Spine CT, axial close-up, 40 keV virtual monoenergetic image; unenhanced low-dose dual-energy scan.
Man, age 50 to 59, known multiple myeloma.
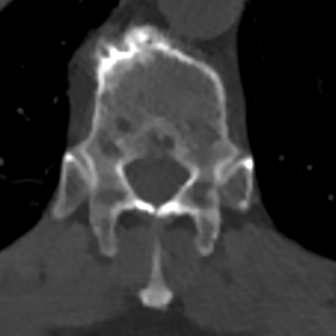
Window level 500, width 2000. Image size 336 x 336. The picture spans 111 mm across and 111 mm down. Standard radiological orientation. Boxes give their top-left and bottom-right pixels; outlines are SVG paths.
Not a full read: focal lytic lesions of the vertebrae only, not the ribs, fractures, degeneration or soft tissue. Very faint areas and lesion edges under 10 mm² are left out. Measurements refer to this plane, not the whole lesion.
Region: thoracic spine.
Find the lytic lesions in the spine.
| Label | Size on this cut | Position |
|---|---|---|
| focal lytic lesion | 7 mm | x1=101 y1=142 x2=121 y2=155 |
| focal lytic lesion | 10 mm | seen as 2 separate areas, of which the first was measured, x1=147 y1=130 x2=171 y2=149 and x1=116 y1=117 x2=130 y2=131 |
| focal lytic lesion | 8 mm | x1=193 y1=182 x2=210 y2=202 |